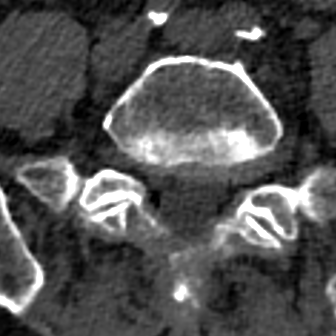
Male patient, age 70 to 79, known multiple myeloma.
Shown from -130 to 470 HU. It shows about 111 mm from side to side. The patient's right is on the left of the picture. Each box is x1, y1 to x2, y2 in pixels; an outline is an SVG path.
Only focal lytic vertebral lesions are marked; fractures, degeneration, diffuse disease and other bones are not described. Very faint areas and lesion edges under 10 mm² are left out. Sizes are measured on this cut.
Transverse CT image centered on the spine, conventional reconstruction; low-dose technique without contrast.
The slice lies in the lumbar spine.
This is L5.
L5 lies at x1=89 y1=56 x2=282 y2=248.
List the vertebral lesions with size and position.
No lytic lesion is recorded on this cut.